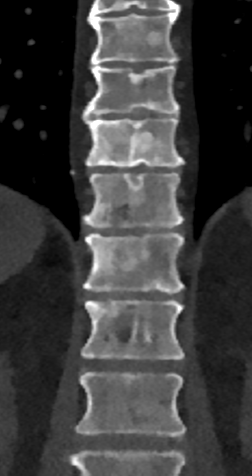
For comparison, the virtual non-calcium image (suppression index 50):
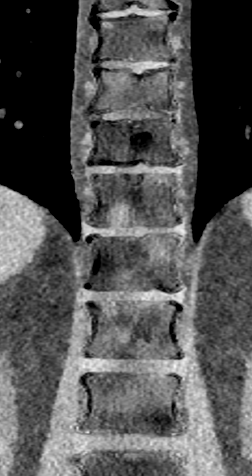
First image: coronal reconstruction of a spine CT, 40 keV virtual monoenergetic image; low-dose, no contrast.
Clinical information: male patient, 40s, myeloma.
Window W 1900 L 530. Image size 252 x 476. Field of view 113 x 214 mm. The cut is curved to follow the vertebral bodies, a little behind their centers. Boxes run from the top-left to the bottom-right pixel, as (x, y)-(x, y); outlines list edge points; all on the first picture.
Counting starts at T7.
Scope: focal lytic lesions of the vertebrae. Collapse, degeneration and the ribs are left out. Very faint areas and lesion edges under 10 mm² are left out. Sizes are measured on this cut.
The image shows T7 to L3.
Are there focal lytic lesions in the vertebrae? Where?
| Label | Size on this cut | Position |
|---|---|---|
| osteolytic lesion | 6 x 2 mm | (102, 22)-(114, 27) |
| osteolytic lesion | 8 x 4 mm | (110, 208)-(127, 218) |
| osteolytic lesion | 13 x 10 mm | (110, 314)-(132, 342) |